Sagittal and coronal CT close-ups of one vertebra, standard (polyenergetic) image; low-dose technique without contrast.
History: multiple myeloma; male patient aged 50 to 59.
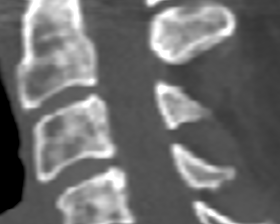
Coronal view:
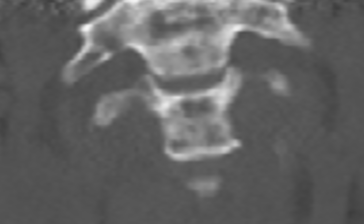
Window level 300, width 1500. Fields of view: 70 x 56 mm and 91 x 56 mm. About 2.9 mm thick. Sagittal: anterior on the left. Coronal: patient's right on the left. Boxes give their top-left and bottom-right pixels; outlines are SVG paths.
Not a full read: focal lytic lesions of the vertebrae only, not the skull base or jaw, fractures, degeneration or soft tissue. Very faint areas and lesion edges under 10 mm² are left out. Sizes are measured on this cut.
The pictures show the cervical spine.
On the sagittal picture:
| Label | Size on this cut | Position |
|---|---|---|
| focal osteolytic lesion | 5 mm | x1=33 y1=42 x2=53 y2=54 |
| focal osteolytic lesion | 6 mm | x1=47 y1=115 x2=62 y2=136 |
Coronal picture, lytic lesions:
| Label | Size on this cut | Position |
|---|---|---|
| focal osteolytic lesion | 9 mm | outline M156 12L164 16L167 24L179 22L185 26L177 33L154 37L150 19Z |
| focal osteolytic lesion | 7 mm | outline M185 99L195 102L208 99L209 109L199 117H187L181 106Z |
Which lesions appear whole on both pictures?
Sagittal x1=33 y1=42 x2=53 y2=54 matches coronal x1=150 y1=12 x2=185 y2=37; AP 5 mm, transverse 9 mm, craniocaudal 6 mm.
The lesion at x1=47 y1=115 x2=62 y2=136 (sagittal) is the one at x1=181 y1=99 x2=210 y2=117 (coronal): 4 mm front to back, 7 mm side to side, 5 mm tall.